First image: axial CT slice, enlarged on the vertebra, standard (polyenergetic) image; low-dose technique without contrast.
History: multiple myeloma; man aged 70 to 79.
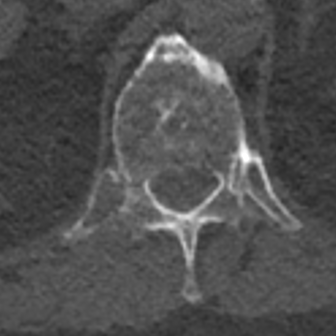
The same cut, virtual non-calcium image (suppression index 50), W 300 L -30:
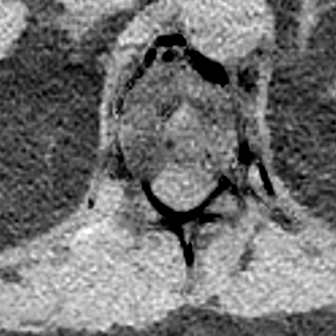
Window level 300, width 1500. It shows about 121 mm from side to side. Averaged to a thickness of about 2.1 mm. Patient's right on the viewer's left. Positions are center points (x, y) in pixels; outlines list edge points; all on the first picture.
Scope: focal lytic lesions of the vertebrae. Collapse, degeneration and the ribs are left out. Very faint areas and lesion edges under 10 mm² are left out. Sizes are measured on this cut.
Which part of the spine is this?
The slice lies in the thoracic spine.
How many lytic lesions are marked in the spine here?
Two focal lytic lesions.
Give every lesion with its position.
12 mm focal lytic lesion, at center (146, 123); about 30 HU inside.
12 mm focal lytic lesion, at center (182, 120).